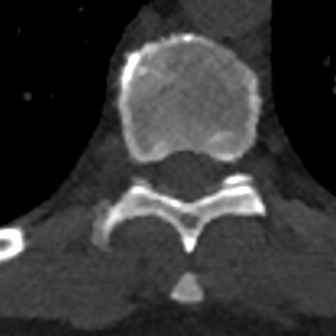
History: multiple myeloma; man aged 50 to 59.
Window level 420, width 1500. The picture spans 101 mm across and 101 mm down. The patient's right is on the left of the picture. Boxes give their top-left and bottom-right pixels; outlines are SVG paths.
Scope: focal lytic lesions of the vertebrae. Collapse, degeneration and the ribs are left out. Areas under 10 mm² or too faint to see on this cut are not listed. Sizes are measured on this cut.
Transverse CT image centered on the spine, monoenergetic 40 keV image; unenhanced low-dose dual-energy scan.
The slice lies in the thoracic spine.
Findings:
No focal lytic lesion is marked on this image.